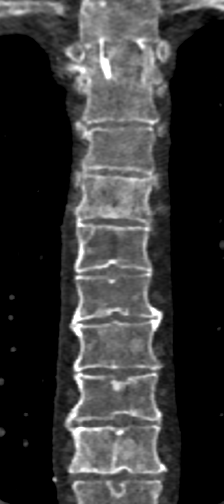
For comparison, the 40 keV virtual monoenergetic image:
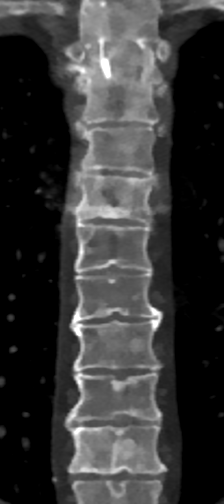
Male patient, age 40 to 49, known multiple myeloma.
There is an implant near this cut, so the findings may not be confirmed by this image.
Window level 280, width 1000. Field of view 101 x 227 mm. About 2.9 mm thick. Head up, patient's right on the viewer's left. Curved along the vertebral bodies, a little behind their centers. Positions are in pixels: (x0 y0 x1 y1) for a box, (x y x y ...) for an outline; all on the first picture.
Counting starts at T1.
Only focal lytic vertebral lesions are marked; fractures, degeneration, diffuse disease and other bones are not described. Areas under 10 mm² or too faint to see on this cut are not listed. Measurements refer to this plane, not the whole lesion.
First image: spine CT, coronal reformat, standard (polyenergetic) image; unenhanced low-dose dual-energy scan.
Vertebrae in view: T1 to T11.
Spine lesions on this image:
0.6 x 0.3 cm lytic lesion, at (85 329 97 336).
In all, one lytic lesion on this image.